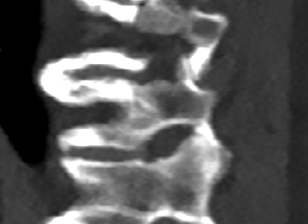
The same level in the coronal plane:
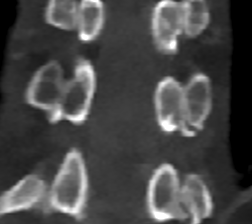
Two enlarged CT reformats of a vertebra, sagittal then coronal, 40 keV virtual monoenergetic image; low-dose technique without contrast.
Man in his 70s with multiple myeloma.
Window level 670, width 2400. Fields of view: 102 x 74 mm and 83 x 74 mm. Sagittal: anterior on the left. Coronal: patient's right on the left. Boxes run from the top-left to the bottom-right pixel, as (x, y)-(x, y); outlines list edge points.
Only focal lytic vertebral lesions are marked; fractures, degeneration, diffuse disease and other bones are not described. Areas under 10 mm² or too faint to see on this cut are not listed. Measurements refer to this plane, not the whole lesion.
Thoracic spine.
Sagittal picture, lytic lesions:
1.1 x 0.7 cm osteolytic lesion, at (160, 93)-(193, 115).
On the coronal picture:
0.9 x 0.6 cm osteolytic lesion, at (64, 86)-(83, 112).
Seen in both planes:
The lesion at (160, 93)-(193, 115) (sagittal) is the one at (64, 86)-(83, 112) (coronal): 11 mm front to back, 6 mm side to side, 9 mm tall.